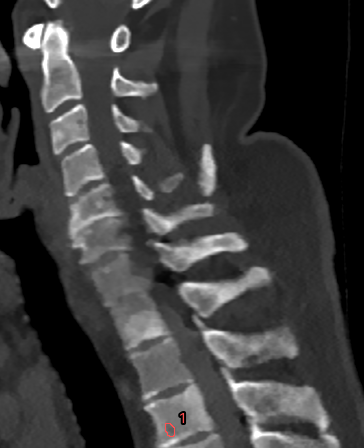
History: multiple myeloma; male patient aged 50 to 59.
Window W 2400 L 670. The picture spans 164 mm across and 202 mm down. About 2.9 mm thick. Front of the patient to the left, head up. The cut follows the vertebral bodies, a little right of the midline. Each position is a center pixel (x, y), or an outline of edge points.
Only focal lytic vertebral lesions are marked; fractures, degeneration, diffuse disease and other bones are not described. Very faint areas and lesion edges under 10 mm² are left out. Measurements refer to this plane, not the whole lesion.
Sagittal CT reformat of the spine, monoenergetic 40 keV image; unenhanced low-dose dual-energy scan.
Vertebrae in view: C1 to T4.
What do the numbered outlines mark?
1. 6 x 3 mm focal lytic lesion, at center (169, 429).